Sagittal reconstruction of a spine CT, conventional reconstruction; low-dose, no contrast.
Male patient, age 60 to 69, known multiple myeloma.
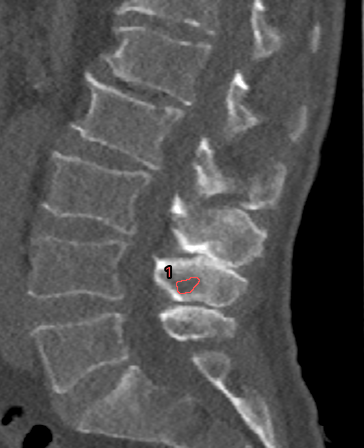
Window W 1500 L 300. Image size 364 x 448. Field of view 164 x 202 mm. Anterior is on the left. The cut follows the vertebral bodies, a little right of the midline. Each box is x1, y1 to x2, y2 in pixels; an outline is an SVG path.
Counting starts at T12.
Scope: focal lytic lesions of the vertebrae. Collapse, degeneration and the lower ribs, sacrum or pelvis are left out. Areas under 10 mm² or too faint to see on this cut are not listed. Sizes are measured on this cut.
The image shows T12 to L5.
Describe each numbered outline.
1. 10 x 6 mm osteolytic lesion, at x1=177 y1=278 x2=198 y2=292; about 70 HU inside.